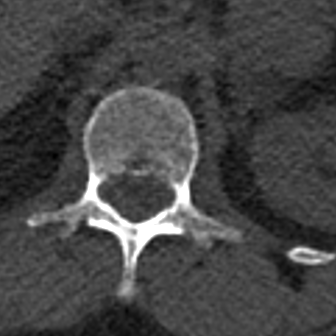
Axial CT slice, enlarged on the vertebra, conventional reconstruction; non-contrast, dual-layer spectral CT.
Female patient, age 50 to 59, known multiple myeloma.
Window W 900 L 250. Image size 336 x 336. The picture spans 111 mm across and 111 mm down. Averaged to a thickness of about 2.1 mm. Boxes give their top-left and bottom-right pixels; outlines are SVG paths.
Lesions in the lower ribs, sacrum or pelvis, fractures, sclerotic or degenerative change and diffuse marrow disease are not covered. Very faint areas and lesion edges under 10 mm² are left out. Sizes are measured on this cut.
Region: lumbar spine.
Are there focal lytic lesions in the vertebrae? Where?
No focal lytic lesion is marked on this image.